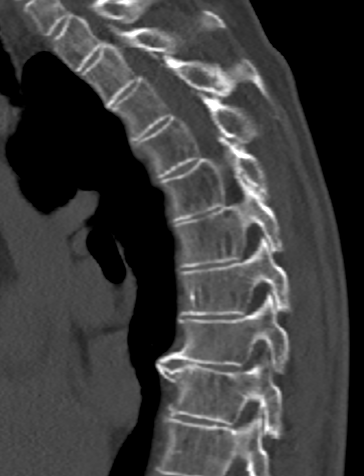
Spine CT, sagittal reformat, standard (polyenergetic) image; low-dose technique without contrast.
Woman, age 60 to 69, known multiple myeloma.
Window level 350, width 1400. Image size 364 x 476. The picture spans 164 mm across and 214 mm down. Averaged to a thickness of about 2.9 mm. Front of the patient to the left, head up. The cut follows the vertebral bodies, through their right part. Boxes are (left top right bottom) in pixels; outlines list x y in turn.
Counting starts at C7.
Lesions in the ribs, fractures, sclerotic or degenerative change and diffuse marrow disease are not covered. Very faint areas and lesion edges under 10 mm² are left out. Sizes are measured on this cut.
Levels shown: C7 to T10.
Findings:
| Finding | Size | Location |
|---|---|---|
| focal osteolytic lesion | 6 mm | (67 20 76 32) |
| focal osteolytic lesion | 5 mm | (71 52 81 60) |
| focal osteolytic lesion | 6 mm | (102 86 111 95) |
| focal osteolytic lesion | 8 mm | (192 72 208 83) |
| focal osteolytic lesion | 15 mm, attenuation near 40 HU | outline (163 134 170 137 170 144 174 149 181 149 185 153 184 158 176 160 169 166 163 161 163 155 158 152 164 148 160 142 160 137) |
| focal osteolytic lesion | 18 mm, attenuation near 0 HU | in 2 parts (size of the first), outline (195 174 200 174 207 179 211 190 211 199 206 201 201 195 200 202 192 203 187 210 182 205 185 200 184 196 197 195 197 185 199 183 190 179 191 175) and (199 166 216 184) |
| focal osteolytic lesion | 10 mm | (225 231 231 253) |
| focal osteolytic lesion | 8 mm | (201 285 209 302) |
| focal osteolytic lesion | 8 mm | (219 376 231 394) |
| focal osteolytic lesion | 8 mm | (182 433 193 450) |